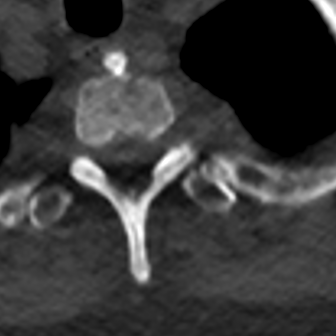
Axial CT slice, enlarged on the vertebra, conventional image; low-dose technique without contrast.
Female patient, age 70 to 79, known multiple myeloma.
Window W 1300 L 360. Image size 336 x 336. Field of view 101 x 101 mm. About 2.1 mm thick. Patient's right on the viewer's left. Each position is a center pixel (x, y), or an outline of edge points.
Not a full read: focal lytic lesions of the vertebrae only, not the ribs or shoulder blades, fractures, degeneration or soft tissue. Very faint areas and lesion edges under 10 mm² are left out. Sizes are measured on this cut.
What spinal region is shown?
Thoracic spine.
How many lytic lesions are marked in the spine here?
No focal lytic lesion is marked on this image.